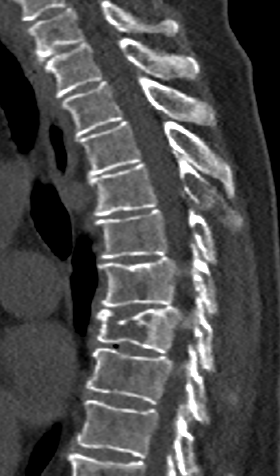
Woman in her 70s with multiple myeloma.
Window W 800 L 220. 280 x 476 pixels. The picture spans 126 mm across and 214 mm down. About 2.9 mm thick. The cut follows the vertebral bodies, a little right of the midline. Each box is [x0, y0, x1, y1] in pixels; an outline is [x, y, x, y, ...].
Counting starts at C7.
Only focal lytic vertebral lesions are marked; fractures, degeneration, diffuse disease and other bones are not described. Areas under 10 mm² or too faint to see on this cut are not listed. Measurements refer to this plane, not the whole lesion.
Sagittal reconstruction of a spine CT, conventional reconstruction; non-contrast, dual-layer spectral CT.
Vertebrae in view: C7 to T11.
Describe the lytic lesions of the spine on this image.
| Finding | Size | Location |
|---|---|---|
| osteolytic lesion | 15 x 6 mm, about 50 HU inside | outline [185, 174, 192, 175, 200, 182, 204, 189, 204, 200, 200, 200, 196, 194, 191, 192, 184, 180] |
| osteolytic lesion | 8 x 5 mm | [137, 282, 147, 299] |
| osteolytic lesion | 20 x 10 mm, about 50 HU inside | [106, 317, 147, 341] |
| osteolytic lesion | 7 x 3 mm | [124, 361, 131, 375] |